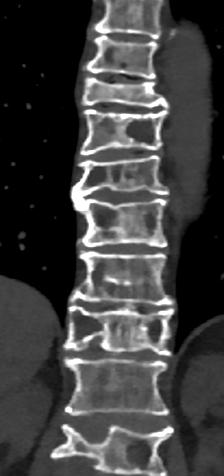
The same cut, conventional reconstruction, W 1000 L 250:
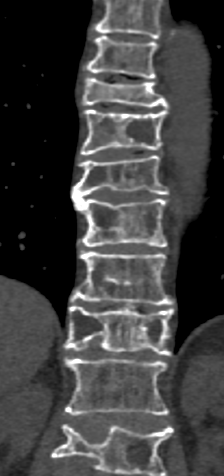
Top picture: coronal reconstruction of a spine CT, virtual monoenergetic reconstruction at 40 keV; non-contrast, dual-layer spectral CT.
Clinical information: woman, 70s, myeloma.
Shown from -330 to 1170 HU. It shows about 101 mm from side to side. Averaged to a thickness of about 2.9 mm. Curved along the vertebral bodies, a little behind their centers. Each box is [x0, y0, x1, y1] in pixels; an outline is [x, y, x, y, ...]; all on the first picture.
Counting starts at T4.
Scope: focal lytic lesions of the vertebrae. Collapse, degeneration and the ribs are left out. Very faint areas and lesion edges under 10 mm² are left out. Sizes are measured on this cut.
Levels shown: T4 to L1.
Vertebrae:
T4: [96, 0, 162, 38]; T5: [87, 36, 155, 77]; T6: [83, 78, 164, 106]; T7: [81, 110, 165, 153]; T8: [72, 157, 166, 200]; T9: [74, 199, 166, 247]; T10: [72, 252, 170, 303]; T11: [65, 307, 171, 354]; T12: [65, 360, 168, 414]; L1: [51, 426, 173, 475]
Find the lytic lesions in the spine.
[{"label": "focal lytic lesion", "size": "4 mm", "location": "in 2 parts (size of the first), [143, 19, 151, 26] and [144, 4, 149, 14]"},
{"label": "focal lytic lesion", "size": "7 mm", "location": "[104, 48, 112, 63]"},
{"label": "focal lytic lesion", "size": "16 mm", "location": "in 2 parts (size of the first), [124, 120, 157, 144] and [100, 118, 114, 133]"},
{"label": "focal lytic lesion", "size": "12 mm", "location": "in 2 parts (size of the first), [85, 166, 108, 185] and [111, 165, 121, 181]"},
{"label": "focal lytic lesion", "size": "12 mm", "location": "in 2 parts (size of the first), [137, 163, 153, 185] and [124, 171, 135, 177]"},
{"label": "focal lytic lesion", "size": "13 mm", "location": "in 2 parts (size of the first), [91, 204, 116, 226] and [103, 232, 116, 237]"},
{"label": "focal lytic lesion", "size": "10 mm", "location": "[143, 212, 157, 233]"},
{"label": "focal lytic lesion", "size": "17 mm", "location": "outline [101, 259, 106, 262, 101, 282, 103, 284, 114, 284, 122, 287, 116, 288, 112, 295, 109, 294, 105, 286, 96, 288, 91, 279, 91, 273]"},
{"label": "focal lytic lesion", "size": "15 mm", "location": "in 3 parts (size of the first), [74, 311, 101, 342], [148, 319, 160, 342] and [120, 324, 129, 330]"},
{"label": "focal lytic lesion", "size": "8 mm", "location": "[96, 366, 109, 384]"},
{"label": "focal lytic lesion", "size": "5 mm", "location": "[76, 443, 86, 451]"},
{"label": "focal lytic lesion", "size": "14 mm", "location": "[126, 440, 151, 469]"}]